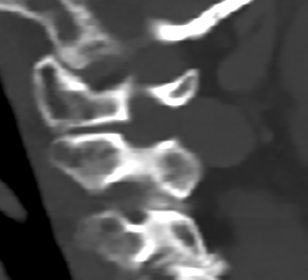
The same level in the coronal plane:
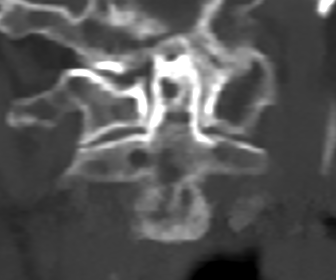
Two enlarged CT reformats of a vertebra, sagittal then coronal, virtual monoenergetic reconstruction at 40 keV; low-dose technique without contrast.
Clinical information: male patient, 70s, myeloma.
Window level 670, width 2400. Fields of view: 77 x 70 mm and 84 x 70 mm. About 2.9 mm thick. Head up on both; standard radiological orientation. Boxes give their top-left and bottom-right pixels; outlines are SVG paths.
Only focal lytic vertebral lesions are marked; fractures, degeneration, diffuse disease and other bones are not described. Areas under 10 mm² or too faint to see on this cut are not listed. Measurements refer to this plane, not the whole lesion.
Cervical spine.
Centered on C2. Also in view: C1, C3 and C4.
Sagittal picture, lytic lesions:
- Focal lytic lesion, 12 x 4 mm, at x1=42 y1=69 x2=64 y2=115.
- Focal lytic lesion, 7 x 3 mm, at x1=55 y1=147 x2=80 y2=164.
- Focal lytic lesion, 4 x 3 mm, at x1=101 y1=218 x2=115 y2=231.
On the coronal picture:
Focal lytic lesion, 10 x 5 mm, outline M39 98L55 111L53 117L42 119L14 112L30 106Z.
Focal lytic lesion, 15 x 7 mm, outline M257 65L263 76L243 117L237 121L226 118L218 109L225 94Z.
Focal lytic lesion, 18 x 15 mm, outline M166 149H172L176 154L177 164L185 163L184 153L192 157V163L173 186V195L163 208L165 215L156 219L154 216L164 190L158 181V167L152 160L135 167L127 157L136 151H144L152 157Z.
Focal lytic lesion, 5 x 4 mm, at x1=162 y1=79 x2=177 y2=99.
Focal lytic lesion, 6 x 3 mm, at x1=182 y1=189 x2=192 y2=213.
Focal lytic lesion, 6 x 3 mm, at x1=217 y1=148 x2=239 y2=161.
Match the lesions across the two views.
Sagittal x1=42 y1=69 x2=64 y2=115 matches coronal x1=218 y1=65 x2=263 y2=121; AP 6 mm, transverse 11 mm, craniocaudal 14 mm.
The lesion at x1=55 y1=147 x2=80 y2=164 (sagittal) is the one at x1=217 y1=148 x2=239 y2=161 (coronal): 6 mm front to back, 6 mm side to side, 4 mm tall.